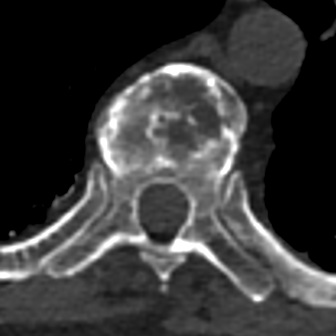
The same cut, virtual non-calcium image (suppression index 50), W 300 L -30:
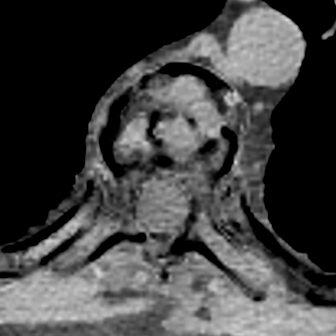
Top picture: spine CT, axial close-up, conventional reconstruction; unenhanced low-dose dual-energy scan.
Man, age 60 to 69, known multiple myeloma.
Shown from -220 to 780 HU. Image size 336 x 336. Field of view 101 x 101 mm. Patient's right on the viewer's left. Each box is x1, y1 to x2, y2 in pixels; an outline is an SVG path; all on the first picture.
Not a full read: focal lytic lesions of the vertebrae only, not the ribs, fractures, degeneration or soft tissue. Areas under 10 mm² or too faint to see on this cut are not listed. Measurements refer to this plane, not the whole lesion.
Region: thoracic spine.
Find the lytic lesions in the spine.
- 22 x 12 mm focal osteolytic lesion, in 2 parts (size of the first), outline M181 76H194L206 87L204 97L219 119L213 133L207 134L202 130L201 123L195 120L186 105L169 98L153 97L157 86L170 89L172 81Z and outline M176 119H183L190 126V145L170 143L171 139L166 129Z.
- 12 x 5 mm focal osteolytic lesion, outline M213 239H221L242 259V263L225 264L220 253L211 246Z.